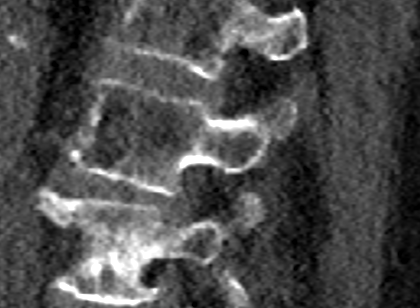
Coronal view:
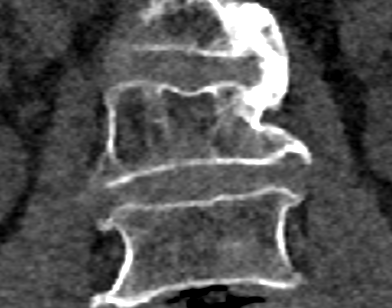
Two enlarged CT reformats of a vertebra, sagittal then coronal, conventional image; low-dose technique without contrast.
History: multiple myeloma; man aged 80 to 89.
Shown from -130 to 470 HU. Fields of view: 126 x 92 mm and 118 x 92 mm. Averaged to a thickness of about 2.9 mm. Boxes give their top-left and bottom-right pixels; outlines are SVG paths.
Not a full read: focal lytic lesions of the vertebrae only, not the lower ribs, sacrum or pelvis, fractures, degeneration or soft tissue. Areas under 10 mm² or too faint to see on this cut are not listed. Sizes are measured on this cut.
Region: lumbar spine.
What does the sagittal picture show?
19 by 9 mm focal osteolytic lesion, outline M222 9L230 13L218 21L217 30L210 35L211 52H207L200 59L184 55L183 43L190 31L194 27L204 26L210 12Z. 21 by 10 mm focal osteolytic lesion, seen as 2 separate areas, of which the first was measured, x1=94 y1=99 x2=131 y2=167 and x1=138 y1=114 x2=183 y2=151.
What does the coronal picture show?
Focal osteolytic lesion, 17 by 11 mm, at x1=163 y1=5 x2=219 y2=45. Focal osteolytic lesion, 20 by 9 mm, at x1=116 y1=99 x2=147 y2=162. Focal osteolytic lesion, 17 by 12 mm, at x1=165 y1=92 x2=216 y2=133. Focal osteolytic lesion, 11 by 6 mm, at x1=253 y1=211 x2=274 y2=248.